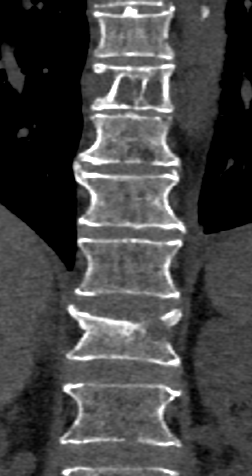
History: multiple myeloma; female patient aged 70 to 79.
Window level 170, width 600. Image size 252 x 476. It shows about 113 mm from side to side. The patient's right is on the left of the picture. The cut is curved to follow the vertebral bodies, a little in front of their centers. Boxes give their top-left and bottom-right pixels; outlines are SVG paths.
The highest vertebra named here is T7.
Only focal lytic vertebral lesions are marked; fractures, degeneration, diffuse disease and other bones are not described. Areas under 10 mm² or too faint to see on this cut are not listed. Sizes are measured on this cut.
Coronal reconstruction of a spine CT, conventional reconstruction; non-contrast, dual-layer spectral CT.
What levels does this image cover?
The image shows T7 to L3.
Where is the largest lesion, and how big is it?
2.2 x 1.3 cm osteolytic lesion, in 2 parts (size of the first), outline M155 75L161 83L160 103L151 104L142 94L136 95L132 104L122 103L116 99L118 86L124 77L140 80L141 91L143 93L148 82Z and x1=99 y1=70 x2=115 y2=95.
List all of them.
- 2.2 x 1.3 cm osteolytic lesion, in 2 parts (size of the first), outline M155 75L161 83L160 103L151 104L142 94L136 95L132 104L122 103L116 99L118 86L124 77L140 80L141 91L143 93L148 82Z and x1=99 y1=70 x2=115 y2=95.
- 0.4 x 0.3 cm osteolytic lesion, at x1=105 y1=141 x2=114 y2=149.
- 1.3 x 0.8 cm osteolytic lesion, outline M134 141L137 142V145L140 148L147 147L154 152V159L145 163L140 161L139 158L128 156L127 152Z.
- 0.8 x 0.5 cm osteolytic lesion, at x1=116 y1=269 x2=127 y2=287.
- 1.0 x 1.0 cm osteolytic lesion, outline M152 319L161 320L167 327L163 339L154 341L147 335L145 327Z.